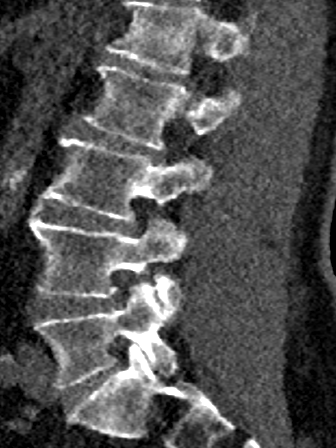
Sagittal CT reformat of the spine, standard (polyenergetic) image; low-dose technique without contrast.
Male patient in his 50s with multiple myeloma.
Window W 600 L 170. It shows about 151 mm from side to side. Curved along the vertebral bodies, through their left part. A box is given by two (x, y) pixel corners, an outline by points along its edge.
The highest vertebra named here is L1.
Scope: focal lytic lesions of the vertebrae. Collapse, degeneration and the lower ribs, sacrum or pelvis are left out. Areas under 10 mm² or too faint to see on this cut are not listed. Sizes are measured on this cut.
Vertebrae in view: L1 to L5.
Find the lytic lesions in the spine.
No lytic lesion is recorded on this cut.